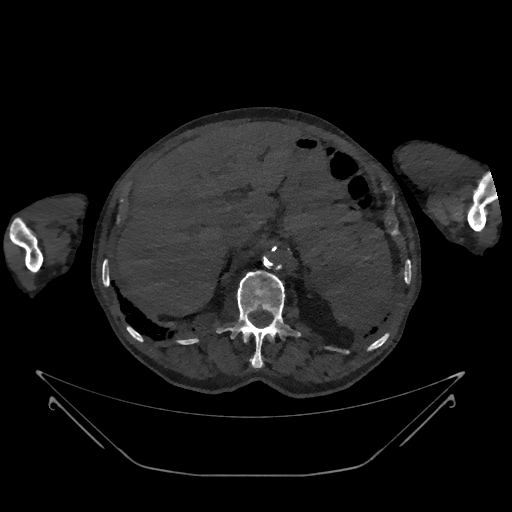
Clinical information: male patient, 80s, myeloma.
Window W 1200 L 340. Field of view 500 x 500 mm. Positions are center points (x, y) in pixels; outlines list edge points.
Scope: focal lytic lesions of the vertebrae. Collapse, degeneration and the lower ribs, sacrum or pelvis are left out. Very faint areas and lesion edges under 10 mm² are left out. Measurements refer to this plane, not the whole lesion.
CT, axial slice, full field of view, virtual monoenergetic reconstruction at 40 keV; low-dose, no contrast.
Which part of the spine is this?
Region: thoracic and lumbar spine.
Levels in the slice: T12 and L1.
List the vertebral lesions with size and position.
No lytic lesion is recorded on this cut.